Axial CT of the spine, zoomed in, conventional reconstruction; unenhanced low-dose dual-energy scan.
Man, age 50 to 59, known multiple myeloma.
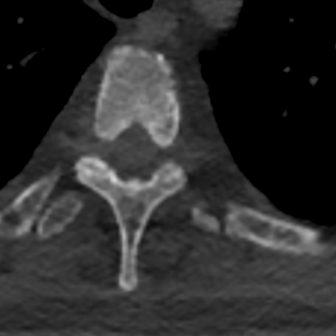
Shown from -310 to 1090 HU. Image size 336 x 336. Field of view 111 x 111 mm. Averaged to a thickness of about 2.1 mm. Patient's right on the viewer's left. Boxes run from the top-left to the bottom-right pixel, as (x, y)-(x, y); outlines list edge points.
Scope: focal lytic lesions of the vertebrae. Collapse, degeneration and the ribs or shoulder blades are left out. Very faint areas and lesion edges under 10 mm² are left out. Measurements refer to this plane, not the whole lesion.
Region: thoracic spine.
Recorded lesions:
No focal lytic lesion is marked on this image.